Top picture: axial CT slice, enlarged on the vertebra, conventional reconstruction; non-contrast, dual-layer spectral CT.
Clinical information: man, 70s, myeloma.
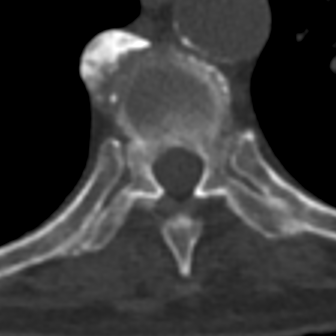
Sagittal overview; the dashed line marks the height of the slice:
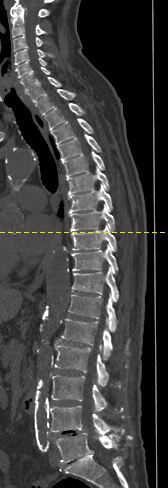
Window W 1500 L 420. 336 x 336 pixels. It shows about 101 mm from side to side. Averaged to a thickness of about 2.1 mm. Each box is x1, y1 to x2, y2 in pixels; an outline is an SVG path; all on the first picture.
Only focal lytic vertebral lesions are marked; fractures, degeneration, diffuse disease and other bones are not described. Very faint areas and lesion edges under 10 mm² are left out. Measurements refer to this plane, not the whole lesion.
Levels in the slice: T8 and T9.
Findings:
No lytic lesion is recorded on this cut.